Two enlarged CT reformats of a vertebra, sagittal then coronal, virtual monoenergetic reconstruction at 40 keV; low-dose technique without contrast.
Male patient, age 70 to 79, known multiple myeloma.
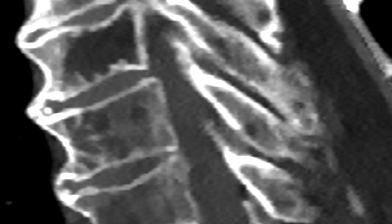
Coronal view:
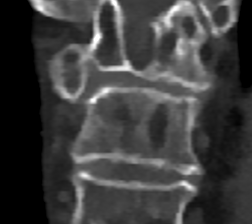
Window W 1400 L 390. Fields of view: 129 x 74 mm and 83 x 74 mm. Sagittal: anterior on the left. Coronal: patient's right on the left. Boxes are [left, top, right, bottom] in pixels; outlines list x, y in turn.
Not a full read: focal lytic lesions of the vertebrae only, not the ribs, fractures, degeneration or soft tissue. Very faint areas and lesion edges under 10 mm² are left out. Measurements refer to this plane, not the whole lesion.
The pictures show the thoracic spine.
The pictures are centered on T8. Neighbors in view: T6, T7 and T9.
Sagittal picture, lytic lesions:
Lytic lesion, 30 mm, outline [126, 12, 130, 13, 133, 24, 136, 58, 133, 61, 120, 58, 108, 65, 108, 71, 96, 71, 89, 80, 80, 74, 67, 78, 64, 60, 69, 43, 85, 30, 102, 30, 111, 26]. 10 mm lytic lesion, seen as 3 separate areas, of which the first was measured, outline [87, 112, 105, 112, 109, 120, 109, 128, 96, 130, 91, 122, 85, 123, 84, 114], [75, 128, 96, 152] and [103, 139, 125, 156]. 6 mm lytic lesion, at [131, 106, 146, 118]. Lytic lesion, partly visible, outline [113, 198, 120, 198, 141, 223, 98, 223, 96, 212, 108, 206].
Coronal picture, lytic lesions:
Lytic lesion, 18 mm, seen as 2 separate areas, of which the first was measured, outline [166, 31, 175, 34, 175, 46, 169, 57, 170, 60, 155, 59, 143, 68, 137, 69, 126, 56, 126, 52, 131, 49, 145, 49, 147, 39, 159, 39] and outline [105, 6, 109, 6, 113, 12, 113, 27, 116, 30, 116, 41, 119, 45, 119, 60, 113, 65, 102, 64, 96, 57, 96, 52, 105, 38, 99, 24, 102, 9]. Lytic lesion, 5 mm, at [185, 19, 193, 33]. Lytic lesion, 9 mm, outline [120, 106, 124, 106, 129, 116, 137, 120, 130, 130, 123, 127, 120, 119, 114, 118, 114, 111]. 15 mm lytic lesion, outline [160, 104, 166, 112, 166, 128, 163, 132, 163, 146, 154, 149, 150, 142, 150, 128, 147, 123]. Lytic lesion, partly visible, outline [99, 199, 104, 201, 105, 218, 120, 214, 129, 208, 137, 208, 153, 218, 166, 218, 172, 223, 135, 223, 133, 221, 131, 223, 105, 223, 105, 218, 101, 216, 91, 218, 89, 223, 82, 223, 90, 206, 98, 203].
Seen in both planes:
Sagittal [131, 106, 146, 118] matches coronal [114, 106, 137, 130]; AP 5 mm, transverse 8 mm, craniocaudal 8 mm.